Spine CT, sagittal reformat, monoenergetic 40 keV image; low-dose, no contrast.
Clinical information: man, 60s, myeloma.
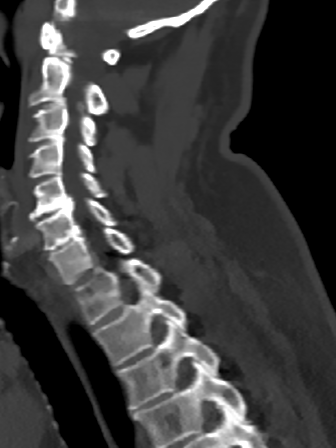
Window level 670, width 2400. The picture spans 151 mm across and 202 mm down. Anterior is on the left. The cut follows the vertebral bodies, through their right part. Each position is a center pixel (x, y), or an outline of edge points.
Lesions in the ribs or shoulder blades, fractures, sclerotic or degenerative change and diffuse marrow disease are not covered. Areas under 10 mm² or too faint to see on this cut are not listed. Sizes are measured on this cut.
The image shows C1 to T5.
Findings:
| Label | Size on this cut | Position |
|---|---|---|
| osteolytic lesion | 7 x 5 mm | center (164, 361) |
| osteolytic lesion | 12 x 7 mm | center (173, 419) |